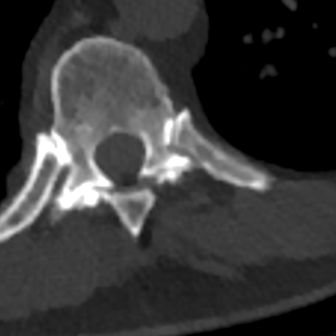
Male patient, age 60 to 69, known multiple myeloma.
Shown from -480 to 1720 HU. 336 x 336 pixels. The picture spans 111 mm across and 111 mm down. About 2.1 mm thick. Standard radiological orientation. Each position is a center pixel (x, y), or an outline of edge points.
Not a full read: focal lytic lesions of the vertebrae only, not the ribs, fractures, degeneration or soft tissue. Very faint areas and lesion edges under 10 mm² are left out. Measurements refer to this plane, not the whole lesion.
Transverse CT image centered on the spine, 40 keV virtual monoenergetic image; unenhanced low-dose dual-energy scan.
The slice lies in the thoracic spine.
The slice cuts parts of T9 and T10.
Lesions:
8 x 6 mm focal lytic lesion, at center (150, 98).
In all, one focal lytic lesion on this image.